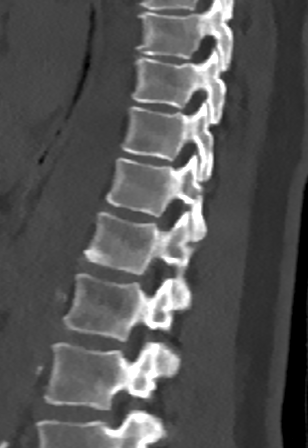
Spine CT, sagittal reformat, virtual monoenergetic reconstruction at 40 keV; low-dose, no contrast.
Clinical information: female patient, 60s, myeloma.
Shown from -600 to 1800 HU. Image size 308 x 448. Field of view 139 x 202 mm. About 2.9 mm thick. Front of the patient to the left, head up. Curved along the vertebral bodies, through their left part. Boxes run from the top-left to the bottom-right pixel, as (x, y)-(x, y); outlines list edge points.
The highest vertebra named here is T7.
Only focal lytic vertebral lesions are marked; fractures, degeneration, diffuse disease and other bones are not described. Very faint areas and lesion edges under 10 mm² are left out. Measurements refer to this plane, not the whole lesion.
The image shows T7 to L3.
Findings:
Lytic lesion, 10 mm, seen as 2 separate areas, of which the first was measured, (99, 291)-(121, 309) and (86, 282)-(95, 295).
Total: one lytic lesion.